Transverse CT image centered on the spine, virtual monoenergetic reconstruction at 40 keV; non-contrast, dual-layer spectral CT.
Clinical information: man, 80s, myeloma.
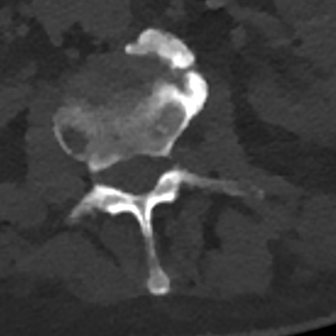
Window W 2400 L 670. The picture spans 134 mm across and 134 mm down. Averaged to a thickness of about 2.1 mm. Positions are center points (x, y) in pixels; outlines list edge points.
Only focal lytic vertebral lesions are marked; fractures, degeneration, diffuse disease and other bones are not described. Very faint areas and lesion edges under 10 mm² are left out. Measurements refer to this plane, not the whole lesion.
Lumbar spine.
Levels in the slice: L2 and L3.
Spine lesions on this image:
12 by 8 mm osteolytic lesion, at center (75, 140).